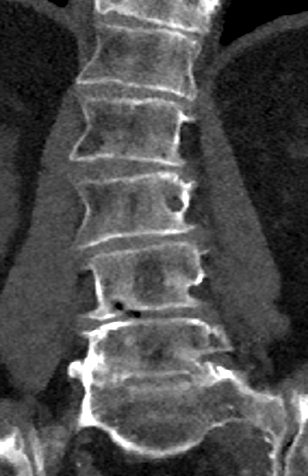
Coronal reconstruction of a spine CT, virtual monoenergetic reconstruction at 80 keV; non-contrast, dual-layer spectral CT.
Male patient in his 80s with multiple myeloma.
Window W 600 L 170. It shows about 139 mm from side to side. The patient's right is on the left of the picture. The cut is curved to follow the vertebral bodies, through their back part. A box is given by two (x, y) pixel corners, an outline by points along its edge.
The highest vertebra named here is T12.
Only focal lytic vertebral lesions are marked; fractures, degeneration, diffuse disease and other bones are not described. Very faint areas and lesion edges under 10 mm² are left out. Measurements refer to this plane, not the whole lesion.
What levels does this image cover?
Levels shown: T12 to L5.
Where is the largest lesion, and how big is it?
Osteolytic lesion, 15 by 9 mm, seen as 2 separate areas, of which the first was measured, (76, 129)-(103, 156) and (96, 116)-(105, 124).
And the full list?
- Osteolytic lesion, 9 by 7 mm, at (107, 36)-(126, 54).
- Osteolytic lesion, 15 by 9 mm, seen as 2 separate areas, of which the first was measured, (76, 129)-(103, 156) and (96, 116)-(105, 124).
- Osteolytic lesion, 11 by 7 mm, at (89, 191)-(103, 214).
- Osteolytic lesion, 8 by 7 mm, at (165, 195)-(181, 211).
- Osteolytic lesion, 4 by 3 mm, at (113, 302)-(121, 309).
- Osteolytic lesion, 7 by 5 mm, at (150, 349)-(162, 360).